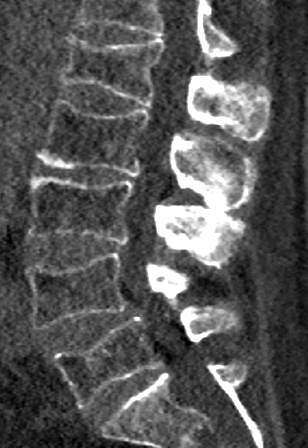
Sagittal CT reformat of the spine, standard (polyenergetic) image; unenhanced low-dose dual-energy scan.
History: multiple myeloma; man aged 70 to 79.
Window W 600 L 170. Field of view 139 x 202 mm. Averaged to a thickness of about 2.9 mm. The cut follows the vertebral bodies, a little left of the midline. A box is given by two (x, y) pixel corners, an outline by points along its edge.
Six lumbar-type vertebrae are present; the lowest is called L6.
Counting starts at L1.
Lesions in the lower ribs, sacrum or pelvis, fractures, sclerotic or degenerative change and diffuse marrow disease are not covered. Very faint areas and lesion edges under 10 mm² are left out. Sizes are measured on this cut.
Vertebrae in view: L1 to L6.
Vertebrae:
L1: (76, 0)-(234, 58)
L2: (61, 36)-(271, 139)
L3: (37, 101)-(255, 209)
L4: (29, 177)-(245, 267)
L5: (27, 252)-(190, 329)
L6: (55, 307)-(234, 407)
Findings:
| Label | Size on this cut | Position |
|---|---|---|
| lytic lesion | 9 x 4 mm | (72, 61)-(86, 75) |
| lytic lesion | 8 x 6 mm | (64, 116)-(81, 130) |
| lytic lesion | 26 x 16 mm, about 0 HU inside | in 2 parts (size of the first), outline (50, 183) (54, 184) (58, 189) (77, 189) (81, 199) (77, 196) (71, 196) (66, 200) (60, 214) (60, 223) (54, 229) (42, 231) (37, 229) (38, 225) (41, 224) (37, 212) (38, 197) (46, 190) (46, 185) and outline (114, 186) (118, 189) (125, 187) (125, 191) (120, 194) (119, 199) (115, 201) (114, 207) (111, 210) (114, 216) (112, 224) (108, 228) (103, 228) (97, 220) (96, 211) (100, 209) (96, 206) (97, 201) (94, 197) (103, 196) (107, 189) |
| lytic lesion | 10 x 8 mm, about -40 HU inside | (36, 275)-(54, 292) |
| lytic lesion | 5 x 4 mm | (59, 280)-(68, 288) |
| lytic lesion | 11 x 9 mm, about 20 HU inside | in 2 parts (size of the first), (95, 289)-(117, 308) and (93, 259)-(112, 283) |
| lytic lesion | 20 x 10 mm, about -10 HU inside | outline (64, 358) (76, 358) (84, 363) (84, 372) (86, 374) (84, 381) (90, 383) (99, 382) (90, 388) (89, 393) (82, 394) (78, 390) (78, 384) (70, 377) (70, 370) (63, 364) |
| lytic lesion | 15 x 11 mm, about 20 HU inside | (122, 338)-(149, 368) |